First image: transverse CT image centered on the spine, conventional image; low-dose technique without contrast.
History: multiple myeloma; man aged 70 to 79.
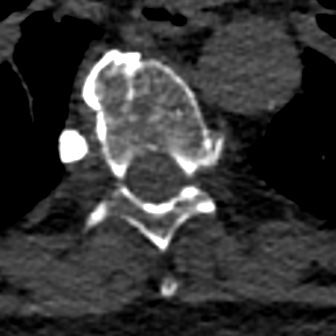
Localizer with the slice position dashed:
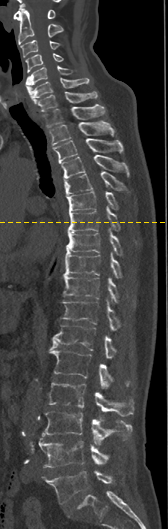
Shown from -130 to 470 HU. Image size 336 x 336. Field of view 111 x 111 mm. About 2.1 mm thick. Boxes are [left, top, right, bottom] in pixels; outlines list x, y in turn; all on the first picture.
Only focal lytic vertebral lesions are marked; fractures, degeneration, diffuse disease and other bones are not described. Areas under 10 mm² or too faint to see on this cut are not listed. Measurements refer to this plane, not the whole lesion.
This is T7.
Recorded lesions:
- Focal lytic lesion, 14 x 8 mm, outline [101, 72, 106, 76, 122, 77, 125, 80, 122, 105, 115, 111, 107, 108, 114, 92, 101, 82].
- Focal lytic lesion, 8 x 6 mm, outline [138, 97, 150, 97, 154, 100, 152, 110, 148, 114, 137, 114, 133, 111, 132, 103].
- Focal lytic lesion, 7 x 3 mm, at [189, 127, 199, 147].